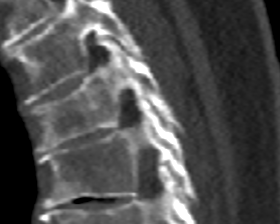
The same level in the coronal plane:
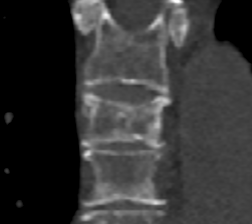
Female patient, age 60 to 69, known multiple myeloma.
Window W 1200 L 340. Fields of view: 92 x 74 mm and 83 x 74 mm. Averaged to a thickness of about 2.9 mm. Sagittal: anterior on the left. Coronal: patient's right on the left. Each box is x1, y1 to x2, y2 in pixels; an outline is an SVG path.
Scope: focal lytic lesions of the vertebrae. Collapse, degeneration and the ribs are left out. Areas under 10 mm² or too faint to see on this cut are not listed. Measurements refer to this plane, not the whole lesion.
Two enlarged CT reformats of a vertebra, sagittal then coronal, standard (polyenergetic) image; low-dose technique without contrast.
Region: thoracic spine.
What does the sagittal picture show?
- 10 x 7 mm lytic lesion, at x1=55 y1=111 x2=84 y2=132.
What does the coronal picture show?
8 x 4 mm lytic lesion, at x1=134 y1=30 x2=156 y2=42.
7 x 5 mm lytic lesion, at x1=94 y1=117 x2=112 y2=133.
5 x 4 mm lytic lesion, at x1=134 y1=121 x2=147 y2=133.
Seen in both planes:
Sagittal x1=55 y1=111 x2=84 y2=132 matches coronal x1=94 y1=117 x2=112 y2=133; AP 10 mm, transverse 6 mm, craniocaudal 7 mm.